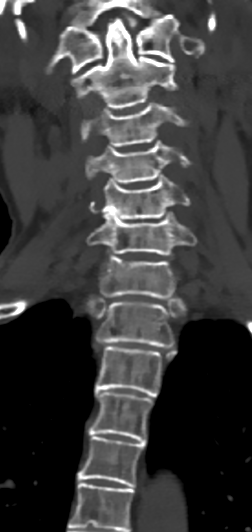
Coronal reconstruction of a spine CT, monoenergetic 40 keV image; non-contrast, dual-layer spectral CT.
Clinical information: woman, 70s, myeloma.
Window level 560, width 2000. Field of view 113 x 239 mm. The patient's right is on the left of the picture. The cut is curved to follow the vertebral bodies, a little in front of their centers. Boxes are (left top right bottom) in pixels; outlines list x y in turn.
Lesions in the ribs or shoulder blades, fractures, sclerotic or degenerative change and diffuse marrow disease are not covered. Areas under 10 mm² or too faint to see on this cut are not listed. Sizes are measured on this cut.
The image shows C1 to T5.
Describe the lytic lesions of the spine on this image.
| Finding | Size | Location |
|---|---|---|
| focal lytic lesion | 9 x 6 mm | (113 73 132 86) |
| focal lytic lesion | 6 x 3 mm | (142 112 152 120) |
| focal lytic lesion | 9 x 5 mm | (117 231 128 248) |
| focal lytic lesion | 7 x 5 mm | (108 324 121 334) |
| focal lytic lesion | 8 x 4 mm | (160 325 168 341) |
| focal lytic lesion | 8 x 4 mm | (122 355 132 371) |
| focal lytic lesion | 14 x 5 mm | (142 358 156 387) |
| focal lytic lesion | 7 x 3 mm | (116 401 123 415) |
| focal lytic lesion | 9 x 3 mm | (134 414 141 433) |
| focal lytic lesion | 9 x 5 mm | (87 462 104 473) |
| focal lytic lesion | 8 x 2 mm | (118 452 121 469) |